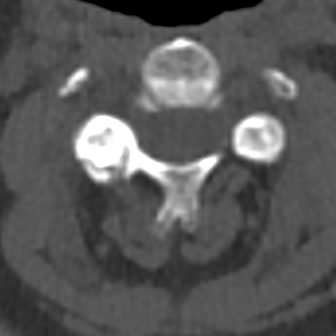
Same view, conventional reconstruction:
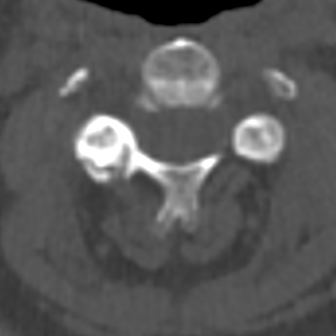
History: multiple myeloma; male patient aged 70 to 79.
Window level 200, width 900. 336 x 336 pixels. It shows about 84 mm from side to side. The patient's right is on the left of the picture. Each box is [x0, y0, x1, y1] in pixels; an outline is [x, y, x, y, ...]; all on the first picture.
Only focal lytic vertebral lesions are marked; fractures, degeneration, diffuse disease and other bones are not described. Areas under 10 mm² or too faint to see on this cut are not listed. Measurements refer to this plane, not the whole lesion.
First image: transverse CT image centered on the spine, virtual monoenergetic reconstruction at 80 keV; low-dose, no contrast.
The slice lies in the cervical spine.
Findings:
No lytic lesion is recorded on this cut.